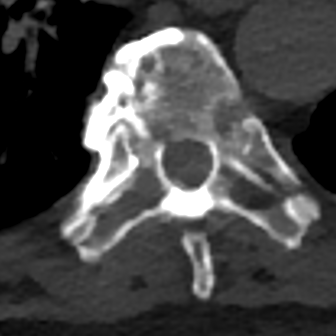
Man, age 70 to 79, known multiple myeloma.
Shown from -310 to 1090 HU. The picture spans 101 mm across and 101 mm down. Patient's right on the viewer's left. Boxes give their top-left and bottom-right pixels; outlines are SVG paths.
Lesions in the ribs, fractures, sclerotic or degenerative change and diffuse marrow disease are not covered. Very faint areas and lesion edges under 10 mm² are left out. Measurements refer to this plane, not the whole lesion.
Transverse CT image centered on the spine, 40 keV virtual monoenergetic image; unenhanced low-dose dual-energy scan.
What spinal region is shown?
Region: thoracic spine.
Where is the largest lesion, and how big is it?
10 by 7 mm lytic lesion, at x1=213 y1=103 x2=237 y2=134.
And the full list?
- 5 by 3 mm lytic lesion, at x1=135 y1=77 x2=144 y2=94.
- 8 by 5 mm lytic lesion, at x1=151 y1=119 x2=170 y2=141.
- 10 by 7 mm lytic lesion, at x1=213 y1=103 x2=237 y2=134.